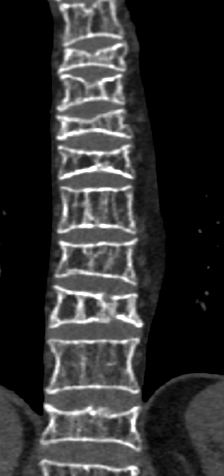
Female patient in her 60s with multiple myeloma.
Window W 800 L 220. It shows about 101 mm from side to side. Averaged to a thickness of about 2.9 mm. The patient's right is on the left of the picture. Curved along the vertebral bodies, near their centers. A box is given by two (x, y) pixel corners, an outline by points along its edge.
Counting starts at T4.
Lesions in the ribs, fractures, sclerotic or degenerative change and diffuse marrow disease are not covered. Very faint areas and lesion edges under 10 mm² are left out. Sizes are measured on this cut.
Spine CT, coronal reformat, conventional image; non-contrast, dual-layer spectral CT.
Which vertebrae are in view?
The image shows T4 to L2.
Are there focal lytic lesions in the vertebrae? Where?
- 15 x 8 mm focal osteolytic lesion, in 3 parts (size of the first), outline (104, 1) (109, 4) (109, 14) (111, 17) (107, 18) (102, 14) (100, 17) (103, 19) (103, 22) (100, 24) (100, 30) (93, 31) (90, 28) (92, 17) (95, 10) (100, 13) (103, 12), (77, 17)-(87, 25) and (68, 9)-(74, 19).
- 6 x 5 mm focal osteolytic lesion, in 2 parts (size of the first), (105, 82)-(115, 92) and (73, 82)-(85, 94).
- 8 x 6 mm focal osteolytic lesion, in 2 parts (size of the first), (76, 155)-(93, 167) and (63, 158)-(74, 170).
- 12 x 6 mm focal osteolytic lesion, at (101, 157)-(125, 170).
- 16 x 7 mm focal osteolytic lesion, in 3 parts (size of the first), outline (119, 191) (122, 191) (126, 198) (125, 215) (128, 222) (127, 226) (125, 226) (125, 220) (118, 216) (121, 210) (116, 206) (114, 201) (110, 199) (110, 197) (113, 199), (68, 194)-(83, 222) and (90, 193)-(100, 209).
- 10 x 9 mm focal osteolytic lesion, in 3 parts (size of the first), (68, 249)-(87, 269), (112, 246)-(126, 274) and (94, 259)-(103, 271).
- 12 x 7 mm focal osteolytic lesion, in 3 parts (size of the first), (60, 295)-(76, 317), (86, 299)-(99, 315) and (116, 300)-(126, 312).
- 18 x 8 mm focal osteolytic lesion, in 2 parts (size of the first), (60, 345)-(78, 385) and outline (117, 345) (122, 345) (124, 347) (123, 351) (126, 360) (119, 370) (121, 377) (118, 380) (118, 383) (112, 384) (100, 370) (109, 372) (111, 370) (110, 367) (116, 363).
- 12 x 8 mm focal osteolytic lesion, at (105, 418)-(128, 436).
- Partly shown focal osteolytic lesion, in 2 parts, (78, 470)-(93, 475) and (49, 466)-(57, 475).